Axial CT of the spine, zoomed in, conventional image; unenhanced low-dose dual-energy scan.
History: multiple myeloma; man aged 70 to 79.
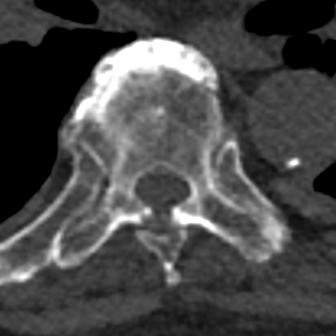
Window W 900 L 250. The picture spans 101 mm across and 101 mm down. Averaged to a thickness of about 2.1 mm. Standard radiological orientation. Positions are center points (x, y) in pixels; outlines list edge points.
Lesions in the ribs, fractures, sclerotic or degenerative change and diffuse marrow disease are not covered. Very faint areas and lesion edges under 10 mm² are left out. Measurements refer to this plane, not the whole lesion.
Thoracic spine.
The slice cuts parts of T6 and T7.
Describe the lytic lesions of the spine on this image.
No focal lytic lesion is marked on this image.